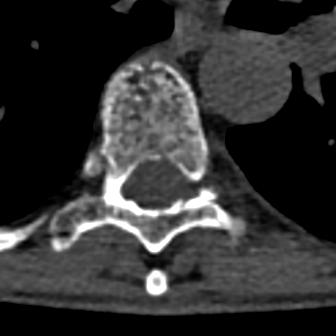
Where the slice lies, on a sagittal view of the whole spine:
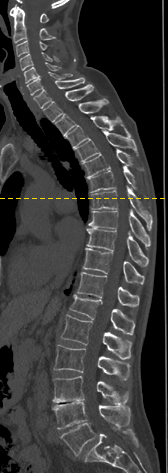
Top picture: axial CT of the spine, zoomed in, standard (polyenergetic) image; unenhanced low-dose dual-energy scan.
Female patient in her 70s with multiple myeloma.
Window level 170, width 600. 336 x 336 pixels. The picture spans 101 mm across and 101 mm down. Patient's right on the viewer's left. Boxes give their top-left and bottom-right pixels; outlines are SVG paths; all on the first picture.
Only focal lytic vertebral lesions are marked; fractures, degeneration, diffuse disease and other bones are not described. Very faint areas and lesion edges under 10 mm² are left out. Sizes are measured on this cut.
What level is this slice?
Levels in the slice: T6 and T7.
The vertebra's cross-section is at x1=51 y1=62 x2=241 y2=253.
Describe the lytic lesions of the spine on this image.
- 1.7 x 0.9 cm lytic lesion, outline M146 67L161 71L153 72L138 81L142 89H147L152 80L157 89L151 94V104L142 108L140 117L135 119L131 117L143 98L136 93V85L129 83L128 79L134 73H141Z.